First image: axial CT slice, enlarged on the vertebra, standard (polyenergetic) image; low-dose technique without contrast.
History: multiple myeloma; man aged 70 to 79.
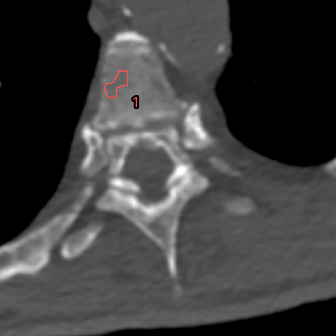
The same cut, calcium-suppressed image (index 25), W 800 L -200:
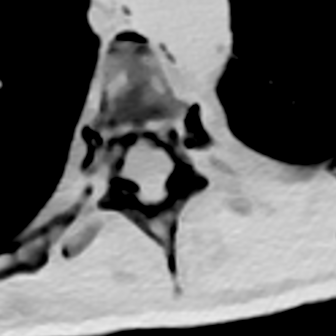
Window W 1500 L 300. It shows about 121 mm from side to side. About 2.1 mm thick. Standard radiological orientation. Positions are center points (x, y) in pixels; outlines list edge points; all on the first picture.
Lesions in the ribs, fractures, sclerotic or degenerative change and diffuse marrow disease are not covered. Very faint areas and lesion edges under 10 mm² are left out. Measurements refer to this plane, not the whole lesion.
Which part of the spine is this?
Region: thoracic spine.
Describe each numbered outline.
1. 1.1 x 0.5 cm focal lytic lesion, at center (115, 83).